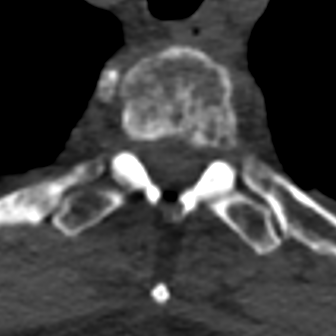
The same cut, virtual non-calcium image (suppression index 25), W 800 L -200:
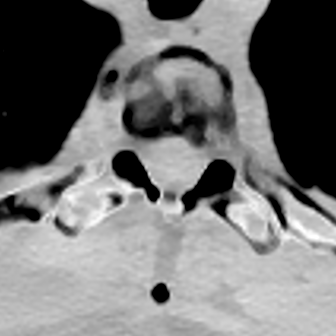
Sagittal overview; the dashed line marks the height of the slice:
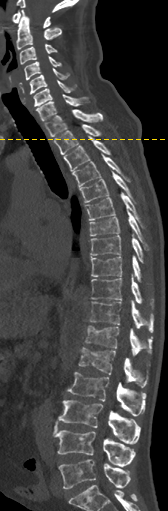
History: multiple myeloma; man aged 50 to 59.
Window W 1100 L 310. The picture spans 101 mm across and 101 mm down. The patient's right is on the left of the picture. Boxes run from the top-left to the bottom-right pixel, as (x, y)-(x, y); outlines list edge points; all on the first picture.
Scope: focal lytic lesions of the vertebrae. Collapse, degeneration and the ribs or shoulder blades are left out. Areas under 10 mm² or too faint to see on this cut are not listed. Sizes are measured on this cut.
First image: axial CT slice, enlarged on the vertebra, conventional reconstruction; unenhanced low-dose dual-energy scan.
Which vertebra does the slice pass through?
Levels in the slice: T2 and T3.
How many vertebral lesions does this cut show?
One lytic lesion.
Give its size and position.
2.2 x 1.3 cm lytic lesion, in 3 parts (size of the first), outline (186, 59) (202, 65) (206, 71) (216, 73) (222, 88) (217, 105) (206, 105) (204, 98) (193, 92) (194, 81) (179, 76) (172, 79) (175, 93) (171, 98) (167, 98) (163, 82) (157, 78) (154, 69) (167, 61), (131, 81)-(152, 95) and (173, 104)-(181, 124).